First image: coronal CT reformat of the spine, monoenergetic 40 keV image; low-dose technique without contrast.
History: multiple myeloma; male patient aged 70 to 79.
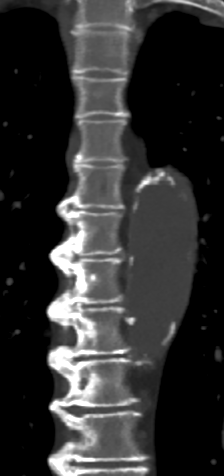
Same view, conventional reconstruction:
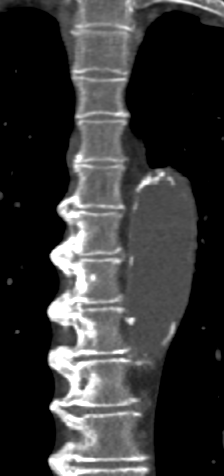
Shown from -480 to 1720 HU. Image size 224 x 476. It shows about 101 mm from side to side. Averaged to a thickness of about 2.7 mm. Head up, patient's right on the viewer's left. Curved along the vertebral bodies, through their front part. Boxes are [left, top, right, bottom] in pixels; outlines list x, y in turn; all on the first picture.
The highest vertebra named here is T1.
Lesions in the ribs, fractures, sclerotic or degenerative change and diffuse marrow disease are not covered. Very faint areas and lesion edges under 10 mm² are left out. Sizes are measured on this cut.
The image shows T1 to T11.
Vertebrae:
T1: [75, 0, 133, 30]; T2: [71, 30, 128, 73]; T3: [73, 76, 127, 117]; T4: [75, 120, 125, 161]; T5: [60, 163, 124, 208]; T6: [53, 208, 122, 255]; T7: [51, 255, 122, 310]; T8: [49, 307, 126, 358]; T9: [49, 359, 135, 408]; T10: [49, 409, 144, 463]; T11: [52, 465, 148, 475]
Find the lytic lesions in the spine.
No focal lytic lesion is marked on this image.